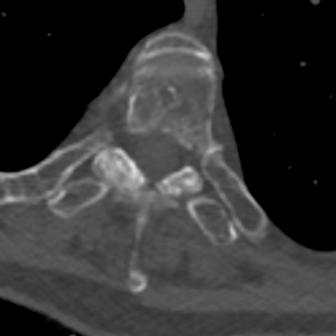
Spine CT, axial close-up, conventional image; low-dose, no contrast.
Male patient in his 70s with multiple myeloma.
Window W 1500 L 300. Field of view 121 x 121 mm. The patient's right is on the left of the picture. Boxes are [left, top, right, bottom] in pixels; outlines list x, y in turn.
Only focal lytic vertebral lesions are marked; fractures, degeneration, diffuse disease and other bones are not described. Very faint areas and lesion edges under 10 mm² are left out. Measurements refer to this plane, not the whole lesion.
The slice lies in the thoracic spine.
Lesions:
| Finding | Size | Location |
|---|---|---|
| focal lytic lesion | 8 mm | in 2 parts (size of the first), [185, 77, 205, 92] and [160, 88, 172, 103] |
| focal lytic lesion | 6 mm | [175, 102, 189, 114] |